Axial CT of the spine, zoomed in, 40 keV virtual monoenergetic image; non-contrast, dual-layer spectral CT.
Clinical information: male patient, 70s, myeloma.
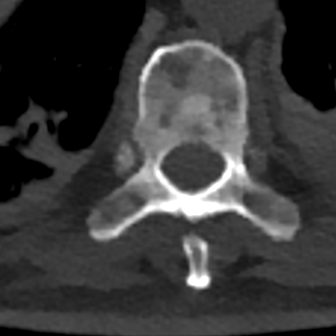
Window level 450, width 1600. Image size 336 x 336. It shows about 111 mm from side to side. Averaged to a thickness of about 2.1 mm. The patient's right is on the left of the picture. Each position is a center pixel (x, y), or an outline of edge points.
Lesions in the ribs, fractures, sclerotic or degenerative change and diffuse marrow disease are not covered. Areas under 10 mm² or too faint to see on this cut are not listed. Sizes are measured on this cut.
Region: thoracic spine.
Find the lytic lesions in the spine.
Focal lytic lesion, 12 by 8 mm, at center (174, 71).
Focal lytic lesion, 4 by 3 mm, at center (164, 119).